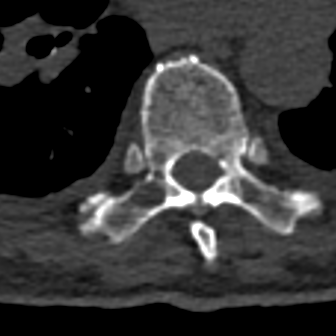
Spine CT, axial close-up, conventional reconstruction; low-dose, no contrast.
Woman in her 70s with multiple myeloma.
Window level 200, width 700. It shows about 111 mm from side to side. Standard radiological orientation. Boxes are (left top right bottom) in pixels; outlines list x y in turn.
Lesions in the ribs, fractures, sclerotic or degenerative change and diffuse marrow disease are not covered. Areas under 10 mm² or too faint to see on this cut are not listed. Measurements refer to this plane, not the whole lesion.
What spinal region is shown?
The slice lies in the thoracic spine.
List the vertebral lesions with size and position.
- 4 by 3 mm focal osteolytic lesion, at (154 153 165 163).
- 6 by 3 mm focal osteolytic lesion, at (157 83 172 93).